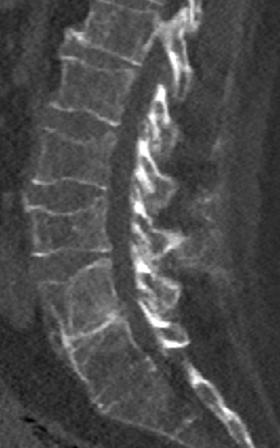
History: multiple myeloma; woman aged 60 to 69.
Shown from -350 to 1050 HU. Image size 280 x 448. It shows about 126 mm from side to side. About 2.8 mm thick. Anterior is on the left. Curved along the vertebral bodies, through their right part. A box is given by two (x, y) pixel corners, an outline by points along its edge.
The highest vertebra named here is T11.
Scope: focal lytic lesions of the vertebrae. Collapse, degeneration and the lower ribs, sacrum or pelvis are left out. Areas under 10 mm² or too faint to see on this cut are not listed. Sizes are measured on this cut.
Spine CT, sagittal reformat, conventional reconstruction; non-contrast, dual-layer spectral CT.
Vertebrae in view: T11 to L5.
Spine lesions on this image:
| Label | Size on this cut | Position |
|---|---|---|
| focal lytic lesion | 4 mm | (53, 237)-(61, 244) |
| focal lytic lesion | 9 mm | in 2 parts (size of the first), (54, 301)-(67, 317) and (76, 295)-(90, 305) |